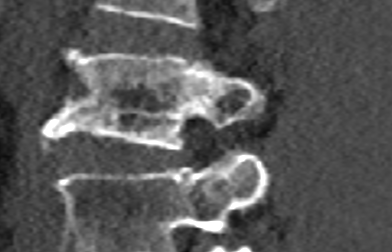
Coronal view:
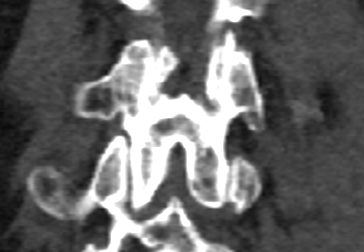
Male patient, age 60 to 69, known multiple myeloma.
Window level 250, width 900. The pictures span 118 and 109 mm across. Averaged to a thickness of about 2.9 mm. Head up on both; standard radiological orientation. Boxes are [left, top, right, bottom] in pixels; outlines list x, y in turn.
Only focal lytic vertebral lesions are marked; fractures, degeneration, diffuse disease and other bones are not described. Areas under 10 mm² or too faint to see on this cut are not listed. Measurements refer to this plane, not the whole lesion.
Sagittal and coronal CT close-ups of one vertebra, standard (polyenergetic) image; low-dose technique without contrast.
The pictures show the lumbar spine.
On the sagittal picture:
- 18 mm focal lytic lesion, in 2 parts (size of the first), [111, 84, 170, 110] and [121, 113, 163, 126].
- 10 mm focal lytic lesion, at [219, 89, 247, 112].
- Partly shown focal lytic lesion, at [66, 234, 74, 251].
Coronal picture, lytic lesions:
- 8 mm focal lytic lesion, at [86, 88, 111, 111].
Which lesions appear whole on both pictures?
The lesion at [219, 89, 247, 112] (sagittal) is the one at [86, 88, 111, 111] (coronal): 8 mm front to back, 8 mm side to side, 7 mm tall.